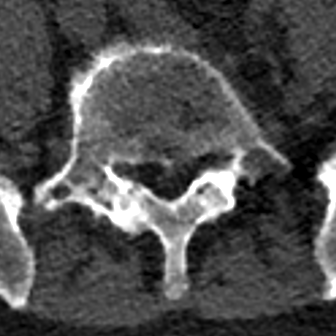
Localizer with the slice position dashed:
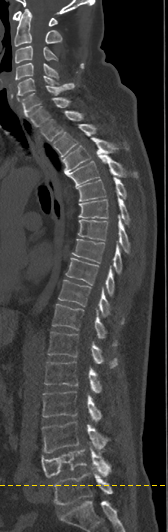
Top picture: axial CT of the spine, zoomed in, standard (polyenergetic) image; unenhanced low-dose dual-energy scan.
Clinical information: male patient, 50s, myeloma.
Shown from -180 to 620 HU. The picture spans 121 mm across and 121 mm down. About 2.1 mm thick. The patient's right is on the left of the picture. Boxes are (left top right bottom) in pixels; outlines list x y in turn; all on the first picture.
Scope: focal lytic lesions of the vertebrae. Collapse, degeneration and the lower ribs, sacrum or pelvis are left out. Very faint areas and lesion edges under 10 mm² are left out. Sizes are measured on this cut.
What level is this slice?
Level: L5.
The vertebra's cross-section is at (35 45 287 296).
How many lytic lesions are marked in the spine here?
Two focal lytic lesions.
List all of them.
- Focal lytic lesion, 11 x 6 mm, outline (156 137 166 140 169 145 178 146 174 158 167 158 164 153 148 147 150 143 155 142); attenuation near 0 HU.
- Focal lytic lesion, 11 x 9 mm, outline (183 102 188 102 195 114 199 118 204 118 205 121 193 123 190 128 185 130 181 128 179 117 184 108); attenuation near -20 HU.